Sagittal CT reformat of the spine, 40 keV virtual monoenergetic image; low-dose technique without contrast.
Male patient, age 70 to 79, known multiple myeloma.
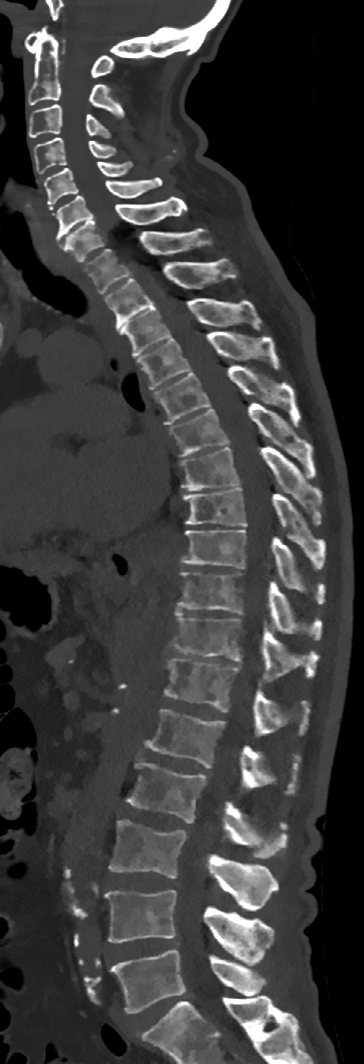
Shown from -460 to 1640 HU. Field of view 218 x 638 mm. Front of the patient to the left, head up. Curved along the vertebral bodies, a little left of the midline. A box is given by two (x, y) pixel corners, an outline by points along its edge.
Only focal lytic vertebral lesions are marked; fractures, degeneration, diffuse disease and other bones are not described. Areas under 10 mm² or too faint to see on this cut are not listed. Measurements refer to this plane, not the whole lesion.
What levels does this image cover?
Levels shown: C1 to L5.
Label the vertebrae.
C1: (25, 28)-(113, 77); C2: (28, 33)-(123, 114); C3: (28, 105)-(110, 137); C4: (33, 138)-(115, 173); C5: (44, 162)-(131, 209); C6: (53, 178)-(161, 239); C7: (64, 197)-(187, 261); T1: (85, 229)-(211, 293); T2: (105, 259)-(235, 328); T3: (121, 299)-(261, 356); T4: (137, 332)-(278, 389); T5: (153, 365)-(299, 425); T6: (170, 403)-(315, 476); T7: (181, 447)-(320, 523); T8: (184, 488)-(325, 567); T9: (182, 530)-(323, 603); T10: (176, 572)-(322, 639); T11: (171, 613)-(316, 680); T12: (165, 659)-(309, 735); L1: (148, 710)-(299, 791); L2: (126, 742)-(286, 857); L3: (108, 821)-(278, 909); L4: (105, 890)-(273, 964); L5: (110, 950)-(265, 1012)
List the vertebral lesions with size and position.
Focal lytic lesion, 18 x 9 mm, seen as 2 separate areas, of which the first was measured, (38, 54)-(53, 82) and (36, 87)-(43, 96).
Focal lytic lesion, 5 x 4 mm, at (43, 42)-(50, 49).
Focal lytic lesion, 13 x 8 mm, at (33, 112)-(45, 131).
Focal lytic lesion, 14 x 6 mm, at (38, 147)-(48, 170).
Focal lytic lesion, 4 x 3 mm, at (77, 242)-(82, 248).
Focal lytic lesion, 7 x 4 mm, at (119, 306)-(129, 312).
Focal lytic lesion, 6 x 5 mm, at (137, 335)-(145, 345).
Focal lytic lesion, 10 x 7 mm, at (150, 356)-(161, 372).
Focal lytic lesion, 9 x 5 mm, at (168, 401)-(180, 413).
Focal lytic lesion, 10 x 8 mm, at (180, 395)-(196, 407).
Focal lytic lesion, 8 x 5 mm, at (188, 436)-(200, 444).
Focal lytic lesion, 14 x 10 mm, at (196, 498)-(213, 520).
Focal lytic lesion, 8 x 4 mm, at (188, 575)-(198, 584).
Focal lytic lesion, 8 x 6 mm, at (234, 576)-(244, 587).
Focal lytic lesion, 5 x 4 mm, at (197, 621)-(205, 627).
Focal lytic lesion, 14 x 10 mm, at (177, 662)-(193, 685).
Focal lytic lesion, 6 x 3 mm, at (206, 694)-(215, 699).
Focal lytic lesion, 17 x 8 mm, at (158, 720)-(172, 747).